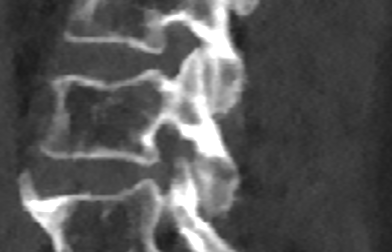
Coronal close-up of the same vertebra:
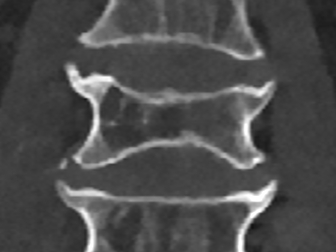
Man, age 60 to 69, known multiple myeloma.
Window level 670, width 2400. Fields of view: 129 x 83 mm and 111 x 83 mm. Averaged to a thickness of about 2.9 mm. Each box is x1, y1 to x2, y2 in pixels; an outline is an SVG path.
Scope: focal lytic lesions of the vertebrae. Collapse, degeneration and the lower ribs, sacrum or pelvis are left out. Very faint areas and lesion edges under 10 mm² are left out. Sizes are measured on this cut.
Spine CT, one level in sagittal and coronal reformats, virtual monoenergetic reconstruction at 40 keV; non-contrast, dual-layer spectral CT.
The pictures show the lumbar spine.
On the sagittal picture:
Partly shown focal osteolytic lesion, outline M128 0H180V2L176 8L166 12L160 11L154 4L143 6L141 8L143 35L138 37L124 33L126 29L123 26L112 28L111 25L112 5L125 4Z.
34 x 21 mm focal osteolytic lesion, outline M145 83L158 96L142 94L139 97L145 105L137 111L146 122L139 128L128 129L127 145L107 147L98 142L86 145L83 140L73 145L67 142L70 113L64 104L74 85L110 92L104 101L90 109L95 117L103 116L102 110L121 101V92L130 86L136 91Z.
Partly shown focal osteolytic lesion, outline M130 199L137 204L127 209L133 218L129 220L128 234L140 238L143 251H73L64 234L65 223L80 201H99L102 205L99 217L104 220L114 205H130Z.
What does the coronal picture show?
- Partly shown focal osteolytic lesion, outline M209 0H231L234 6L231 20L222 37L218 39L215 38V19L218 15V8L210 4Z.
- 29 x 20 mm focal osteolytic lesion, in 2 parts (size of the first), outline M112 87L122 94L119 101L121 110L131 101L139 104L137 109L142 113V125L149 122L156 109L180 104L184 112V127L176 136L154 135L133 146L113 150L102 129L112 127L116 122L112 119L105 121L99 115L102 98Z and outline M222 98L228 99V111L237 121L232 135L240 156L224 151L212 140L192 129L197 119L192 115L194 105L207 101L219 103Z.
- Partly shown focal osteolytic lesion, in 4 parts, outline M221 204H226L229 207V213L234 217L231 225L234 230V246L230 251H206L209 244L206 236L210 232L209 223L203 212L208 207Z, outline M134 205L139 206L143 213L140 219V230L134 241V251H116L108 241V236L99 233L109 222L116 226L129 212V208Z, outline M173 205L178 207V216L174 225L170 229L172 235L169 248L174 251L177 247L183 246L184 249L180 251H158V212L163 207Z and x1=232 y1=204 x2=246 y2=222.